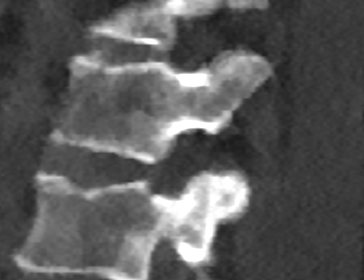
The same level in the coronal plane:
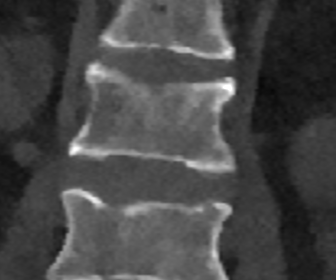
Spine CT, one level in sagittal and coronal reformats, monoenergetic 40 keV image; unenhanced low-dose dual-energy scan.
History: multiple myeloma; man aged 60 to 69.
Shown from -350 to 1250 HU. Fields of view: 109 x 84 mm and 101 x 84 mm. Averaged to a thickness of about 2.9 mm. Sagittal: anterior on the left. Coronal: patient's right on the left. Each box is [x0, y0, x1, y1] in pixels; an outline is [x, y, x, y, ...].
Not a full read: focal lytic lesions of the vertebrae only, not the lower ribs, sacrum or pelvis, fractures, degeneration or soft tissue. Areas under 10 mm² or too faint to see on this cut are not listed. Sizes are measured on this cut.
The pictures show the thoracic and lumbar spine.
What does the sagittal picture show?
- 1.2 x 1.0 cm focal osteolytic lesion, at [73, 95, 112, 127].
- 1.1 x 1.0 cm focal osteolytic lesion, at [116, 81, 150, 113].
- 1.3 x 0.6 cm focal osteolytic lesion, at [96, 207, 136, 227].
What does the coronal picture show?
0.5 x 0.3 cm focal osteolytic lesion, at [151, 3, 166, 12].
1.3 x 0.8 cm focal osteolytic lesion, at [89, 103, 120, 136].
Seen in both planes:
The lesion at [73, 95, 112, 127] (sagittal) is the one at [89, 103, 120, 136] (coronal): 12 mm front to back, 9 mm side to side, 10 mm tall.